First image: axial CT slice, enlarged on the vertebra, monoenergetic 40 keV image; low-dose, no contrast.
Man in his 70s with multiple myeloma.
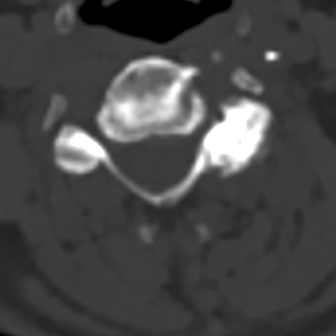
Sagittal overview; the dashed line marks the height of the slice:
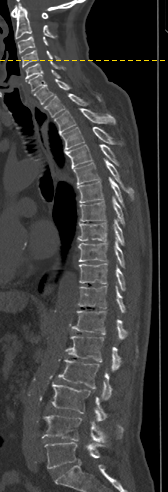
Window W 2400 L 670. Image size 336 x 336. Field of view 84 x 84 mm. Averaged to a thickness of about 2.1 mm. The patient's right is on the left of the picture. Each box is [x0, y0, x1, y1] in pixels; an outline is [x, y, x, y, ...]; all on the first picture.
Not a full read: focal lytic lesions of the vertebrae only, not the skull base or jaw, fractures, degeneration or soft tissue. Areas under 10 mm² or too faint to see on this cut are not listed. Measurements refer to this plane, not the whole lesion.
Levels in the slice: C4 and C5.
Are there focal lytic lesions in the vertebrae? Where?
No lytic lesion was outlined on this cut.